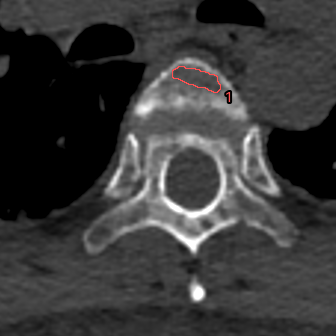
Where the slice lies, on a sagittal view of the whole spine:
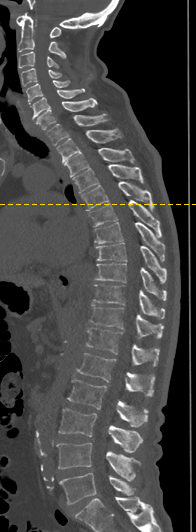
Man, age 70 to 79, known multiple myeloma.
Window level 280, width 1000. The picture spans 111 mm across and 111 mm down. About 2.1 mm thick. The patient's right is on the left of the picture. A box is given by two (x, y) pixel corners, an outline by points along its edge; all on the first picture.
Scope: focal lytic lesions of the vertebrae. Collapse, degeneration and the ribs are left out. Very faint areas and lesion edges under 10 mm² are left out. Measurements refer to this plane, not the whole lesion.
Top picture: transverse CT image centered on the spine, standard (polyenergetic) image; non-contrast, dual-layer spectral CT.
The slice cuts parts of T5 and T6.
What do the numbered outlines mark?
1. 16 x 5 mm lytic lesion, outline (179, 67) (215, 76) (219, 88) (214, 91) (174, 77) (173, 71).